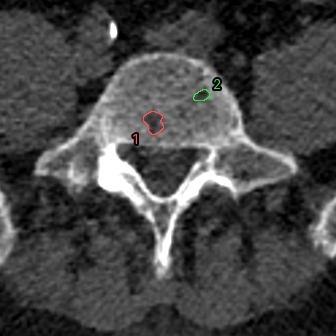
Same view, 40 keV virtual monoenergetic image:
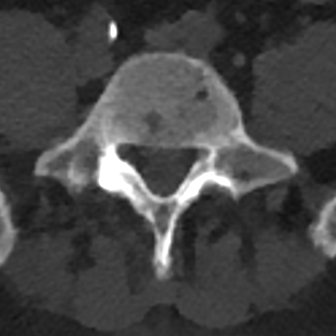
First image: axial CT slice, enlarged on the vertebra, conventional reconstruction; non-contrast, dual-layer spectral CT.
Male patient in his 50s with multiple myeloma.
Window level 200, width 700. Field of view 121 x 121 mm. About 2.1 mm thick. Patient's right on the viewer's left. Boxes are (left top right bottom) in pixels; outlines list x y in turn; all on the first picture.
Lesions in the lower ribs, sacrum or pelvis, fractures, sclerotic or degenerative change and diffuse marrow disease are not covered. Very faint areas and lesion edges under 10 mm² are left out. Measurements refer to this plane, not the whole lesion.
The slice lies in the lumbar spine.
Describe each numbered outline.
1. Focal lytic lesion, 8 mm, at (144 112 162 133).
2. 6 mm focal lytic lesion, at (194 90 208 99).